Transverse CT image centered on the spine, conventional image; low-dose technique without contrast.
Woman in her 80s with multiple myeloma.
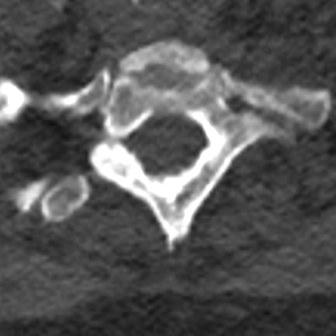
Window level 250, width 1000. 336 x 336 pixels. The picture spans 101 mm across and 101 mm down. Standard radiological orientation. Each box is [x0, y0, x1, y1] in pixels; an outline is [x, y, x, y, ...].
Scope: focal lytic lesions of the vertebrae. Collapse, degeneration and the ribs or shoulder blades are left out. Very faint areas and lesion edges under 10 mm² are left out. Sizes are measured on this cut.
Region: cervical and thoracic spine.
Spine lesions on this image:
No lytic lesion is recorded on this cut.